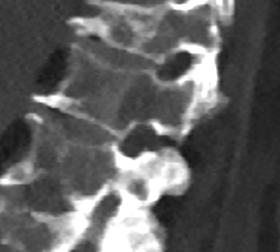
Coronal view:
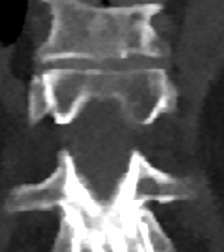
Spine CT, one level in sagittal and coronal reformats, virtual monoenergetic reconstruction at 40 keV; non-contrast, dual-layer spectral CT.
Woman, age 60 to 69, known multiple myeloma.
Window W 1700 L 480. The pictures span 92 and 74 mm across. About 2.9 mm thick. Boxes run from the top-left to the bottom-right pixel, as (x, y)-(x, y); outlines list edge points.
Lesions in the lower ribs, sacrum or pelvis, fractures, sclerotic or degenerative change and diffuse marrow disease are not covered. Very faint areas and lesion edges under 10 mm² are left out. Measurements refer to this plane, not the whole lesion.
Thoracic and lumbar spine.
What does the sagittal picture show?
- 18 mm focal lytic lesion, in 2 parts (size of the first), outline (170, 13) (188, 21) (187, 24) (193, 27) (195, 32) (191, 33) (190, 37) (180, 36) (177, 43) (163, 52) (145, 52) (143, 46) (155, 36) (159, 25) (163, 23) (162, 20) and (113, 28)-(131, 36).
- 21 mm focal lytic lesion, at (118, 75)-(178, 123).
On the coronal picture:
- 14 mm focal lytic lesion, at (127, 75)-(155, 117).
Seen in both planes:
Sagittal (118, 75)-(178, 123) matches coronal (127, 75)-(155, 117); AP 20 mm, transverse 9 mm, craniocaudal 16 mm.